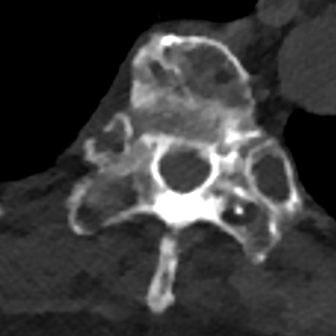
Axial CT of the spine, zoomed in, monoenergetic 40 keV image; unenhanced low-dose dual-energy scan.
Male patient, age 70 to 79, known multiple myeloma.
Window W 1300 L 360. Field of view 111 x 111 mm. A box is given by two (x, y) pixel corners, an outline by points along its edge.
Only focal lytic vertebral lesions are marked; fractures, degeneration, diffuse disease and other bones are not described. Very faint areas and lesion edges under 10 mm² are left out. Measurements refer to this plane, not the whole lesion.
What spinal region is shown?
The slice lies in the thoracic spine.
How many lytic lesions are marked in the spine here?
Two focal osteolytic lesions.
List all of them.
12 by 7 mm focal osteolytic lesion, in 3 parts (size of the first), outline (203, 48) (221, 55) (223, 59) (220, 62) (209, 62) (202, 68) (197, 68) (187, 56) (187, 52) (199, 51), (149, 61)-(165, 82) and (216, 69)-(232, 83).
5 by 3 mm focal osteolytic lesion, at (225, 212)-(239, 222).